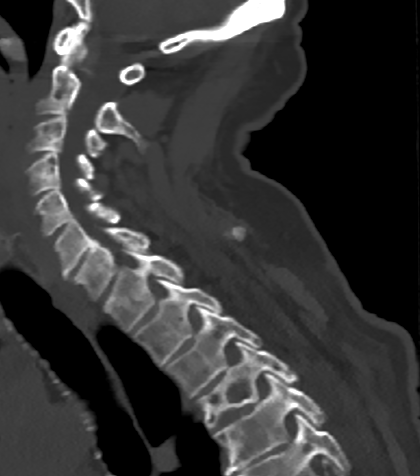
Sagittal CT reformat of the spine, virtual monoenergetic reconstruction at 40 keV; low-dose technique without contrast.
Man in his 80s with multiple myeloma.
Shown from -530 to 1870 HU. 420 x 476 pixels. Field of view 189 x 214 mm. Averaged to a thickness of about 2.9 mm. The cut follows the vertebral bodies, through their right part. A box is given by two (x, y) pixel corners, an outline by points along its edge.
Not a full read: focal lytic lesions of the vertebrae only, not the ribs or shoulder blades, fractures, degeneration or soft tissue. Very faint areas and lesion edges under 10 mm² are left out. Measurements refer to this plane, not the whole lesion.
The image shows C1 to T7.
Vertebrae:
C1: (53, 23)-(145, 85); C2: (42, 37)-(145, 147); C3: (31, 116)-(104, 156); C4: (29, 152)-(93, 192); C5: (36, 179)-(101, 236); C6: (55, 203)-(119, 277); C7: (74, 228)-(149, 298); T1: (103, 229)-(243, 331); T2: (133, 281)-(221, 364); T3: (166, 308)-(260, 397); T4: (197, 343)-(295, 427); T5: (216, 374)-(323, 475); T6: (239, 415)-(349, 475); T7: (324, 461)-(341, 475)
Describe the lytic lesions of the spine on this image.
4 x 4 mm focal lytic lesion, at (209, 395)-(217, 403). 13 x 9 mm focal lytic lesion, at (226, 379)-(249, 402).
In all, two focal lytic lesions on this image. The largest measures 13 x 9 mm.